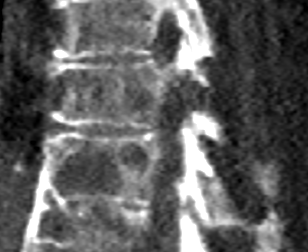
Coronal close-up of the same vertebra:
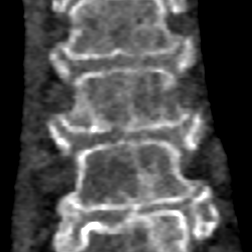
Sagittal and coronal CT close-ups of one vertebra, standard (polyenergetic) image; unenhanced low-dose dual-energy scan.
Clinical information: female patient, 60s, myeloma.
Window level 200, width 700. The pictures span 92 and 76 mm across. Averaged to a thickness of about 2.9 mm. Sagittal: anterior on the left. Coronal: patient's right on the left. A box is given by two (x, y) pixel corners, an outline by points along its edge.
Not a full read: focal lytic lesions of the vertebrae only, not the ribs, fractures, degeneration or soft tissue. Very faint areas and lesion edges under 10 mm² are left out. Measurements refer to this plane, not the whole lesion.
The pictures show the thoracic spine.
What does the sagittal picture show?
9 x 7 mm focal osteolytic lesion, outline (126, 87) (147, 90) (152, 95) (152, 103) (141, 110) (131, 109) (124, 95). Focal osteolytic lesion, 20 x 13 mm, in 2 parts (size of the first), outline (103, 151) (112, 157) (111, 161) (116, 165) (120, 176) (120, 185) (112, 194) (90, 194) (83, 190) (62, 193) (57, 188) (56, 172) (66, 157) (76, 153) (93, 155) and (131, 144)-(146, 162). Focal osteolytic lesion, 11 x 8 mm, outline (47, 211) (63, 213) (70, 219) (74, 235) (60, 240) (40, 235) (40, 222). Focal osteolytic lesion, 13 x 5 mm, outline (103, 219) (115, 223) (122, 219) (126, 225) (141, 229) (141, 236) (120, 236) (115, 230) (107, 229) (102, 223).
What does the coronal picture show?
13 x 7 mm focal osteolytic lesion, outline (155, 88) (175, 93) (173, 110) (158, 105) (146, 113) (134, 105) (136, 94). 18 x 13 mm focal osteolytic lesion, in 2 parts (size of the first), outline (93, 156) (99, 156) (105, 161) (116, 158) (129, 162) (136, 171) (133, 176) (133, 188) (119, 187) (99, 201) (87, 201) (82, 195) (82, 190) (89, 170) (89, 161) and (141, 146)-(153, 163). Focal osteolytic lesion, partly shown, outline (94, 234) (111, 235) (114, 239) (113, 251) (85, 251) (89, 239). 6 x 4 mm focal osteolytic lesion, at (131, 228)-(146, 245).
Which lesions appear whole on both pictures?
Sagittal (124, 87)-(153, 110) matches coronal (134, 88)-(175, 113); AP 9 mm, transverse 12 mm, craniocaudal 8 mm.
Sagittal (102, 219)-(142, 238) matches coronal (131, 228)-(146, 245); AP 12 mm, transverse 5 mm, craniocaudal 6 mm.